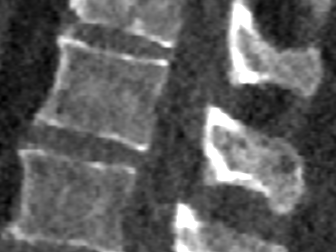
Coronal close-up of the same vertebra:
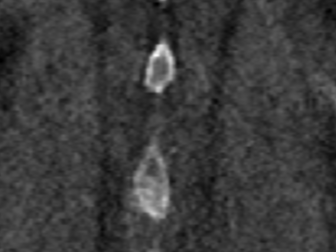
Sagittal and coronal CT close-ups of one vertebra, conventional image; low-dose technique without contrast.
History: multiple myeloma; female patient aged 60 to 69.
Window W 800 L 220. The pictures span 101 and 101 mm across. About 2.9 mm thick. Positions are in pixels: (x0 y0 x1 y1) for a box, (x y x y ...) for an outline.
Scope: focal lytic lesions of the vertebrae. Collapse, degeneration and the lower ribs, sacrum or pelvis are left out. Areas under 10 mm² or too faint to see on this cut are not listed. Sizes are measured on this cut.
The pictures show the thoracic and lumbar spine.
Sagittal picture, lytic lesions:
5 by 5 mm lytic lesion, at (277 156 294 173). Lytic lesion, 6 by 5 mm, at (31 160 48 176).
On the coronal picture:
5 by 4 mm lytic lesion, at (146 159 158 175).
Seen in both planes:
Sagittal (277 156 294 173) matches coronal (146 159 158 175); AP 5 mm, transverse 4 mm, craniocaudal 5 mm.